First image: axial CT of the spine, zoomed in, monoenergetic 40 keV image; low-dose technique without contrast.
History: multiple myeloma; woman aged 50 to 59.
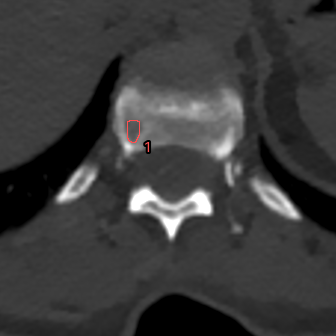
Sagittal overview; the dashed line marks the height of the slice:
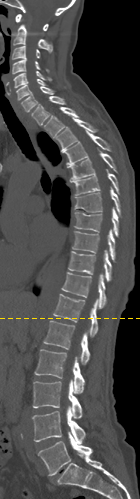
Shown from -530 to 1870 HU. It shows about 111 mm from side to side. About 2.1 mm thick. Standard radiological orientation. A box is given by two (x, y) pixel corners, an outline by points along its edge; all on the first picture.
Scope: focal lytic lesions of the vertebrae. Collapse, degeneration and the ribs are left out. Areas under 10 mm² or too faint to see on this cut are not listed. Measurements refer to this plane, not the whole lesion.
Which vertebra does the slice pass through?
This is T12.
T12 lies at (113, 89)-(245, 239).
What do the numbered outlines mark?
1. 7 x 3 mm osteolytic lesion, at (128, 121)-(138, 141).